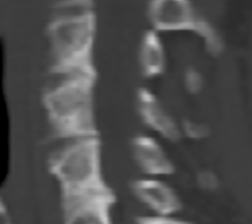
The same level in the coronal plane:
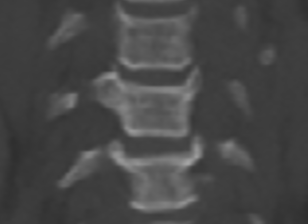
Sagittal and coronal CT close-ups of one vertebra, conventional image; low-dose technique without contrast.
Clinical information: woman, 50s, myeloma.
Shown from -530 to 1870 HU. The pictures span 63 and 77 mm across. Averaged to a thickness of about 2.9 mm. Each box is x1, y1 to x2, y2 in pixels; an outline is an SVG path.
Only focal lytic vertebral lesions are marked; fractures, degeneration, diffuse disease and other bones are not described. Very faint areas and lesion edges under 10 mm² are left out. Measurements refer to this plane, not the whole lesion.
Region: cervical spine.
Centered on C4. Neighbors in view: C2, C3, C5 and C6.
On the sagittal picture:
No lytic lesion is recorded on this cut.
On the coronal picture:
No lytic lesion was outlined on this cut.